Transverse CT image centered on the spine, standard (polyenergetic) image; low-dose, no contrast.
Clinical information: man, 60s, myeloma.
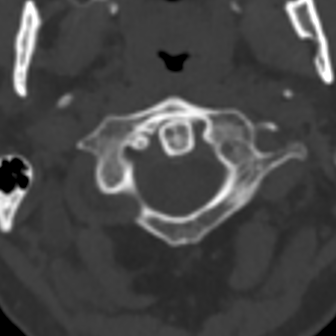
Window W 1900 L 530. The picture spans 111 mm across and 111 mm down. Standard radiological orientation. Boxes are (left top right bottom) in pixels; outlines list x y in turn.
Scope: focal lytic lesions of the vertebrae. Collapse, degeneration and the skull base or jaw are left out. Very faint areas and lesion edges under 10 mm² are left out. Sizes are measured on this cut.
Levels in the slice: C1 and C2.
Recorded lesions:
No focal lytic lesion is marked on this image.